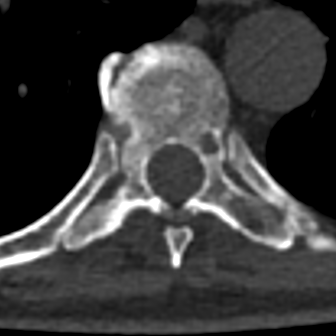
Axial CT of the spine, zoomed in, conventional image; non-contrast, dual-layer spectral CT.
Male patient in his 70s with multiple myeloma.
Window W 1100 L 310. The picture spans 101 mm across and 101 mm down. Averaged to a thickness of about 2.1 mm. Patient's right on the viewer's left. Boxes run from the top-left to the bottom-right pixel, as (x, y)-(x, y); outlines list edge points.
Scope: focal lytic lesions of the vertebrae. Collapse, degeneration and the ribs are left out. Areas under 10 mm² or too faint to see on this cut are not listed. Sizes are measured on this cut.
Thoracic spine.
Levels in the slice: T6 and T7.
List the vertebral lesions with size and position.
0.6 x 0.5 cm osteolytic lesion, at (200, 134)-(218, 153).